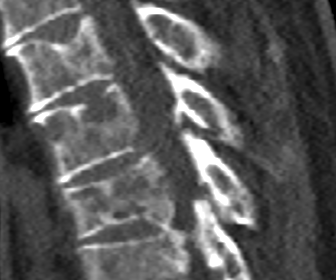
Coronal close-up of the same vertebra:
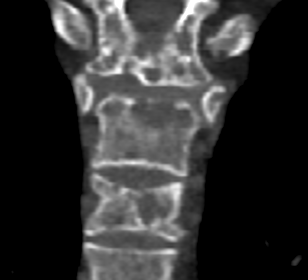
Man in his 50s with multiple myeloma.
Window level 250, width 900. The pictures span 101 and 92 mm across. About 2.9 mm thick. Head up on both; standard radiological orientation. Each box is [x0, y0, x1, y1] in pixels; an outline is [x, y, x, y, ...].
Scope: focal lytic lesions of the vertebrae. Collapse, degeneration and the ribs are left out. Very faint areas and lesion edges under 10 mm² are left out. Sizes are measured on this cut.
Two enlarged CT reformats of a vertebra, sagittal then coronal, conventional image; low-dose, no contrast.
The pictures show the thoracic spine.
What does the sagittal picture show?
- 7 x 6 mm focal lytic lesion, in 2 parts (size of the first), [53, 66, 73, 87] and [78, 46, 91, 57].
- 9 x 7 mm focal lytic lesion, in 2 parts (size of the first), [87, 98, 116, 121] and [45, 118, 63, 139]; mean about 70 HU.
- 5 x 4 mm focal lytic lesion, at [84, 128, 100, 142].
- 9 x 5 mm focal lytic lesion, outline [85, 188, 97, 189, 99, 197, 106, 205, 94, 210, 91, 206, 94, 198, 81, 194].
- 11 x 5 mm focal lytic lesion, in 2 parts (size of the first), [113, 177, 148, 195] and [114, 201, 145, 217]; mean about 90 HU.
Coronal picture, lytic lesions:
- 7 x 4 mm focal lytic lesion, in 2 parts (size of the first), [177, 32, 189, 53] and [105, 54, 117, 67].
- 18 x 8 mm focal lytic lesion, at [132, 102, 189, 127]; mean about 70 HU.
- 8 x 4 mm focal lytic lesion, at [99, 212, 124, 225].
- 10 x 8 mm focal lytic lesion, at [138, 194, 169, 223]; mean about 70 HU.
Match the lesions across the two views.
Sagittal [81, 188, 106, 210] matches coronal [138, 194, 169, 223]; AP 8 mm, transverse 9 mm, craniocaudal 9 mm.